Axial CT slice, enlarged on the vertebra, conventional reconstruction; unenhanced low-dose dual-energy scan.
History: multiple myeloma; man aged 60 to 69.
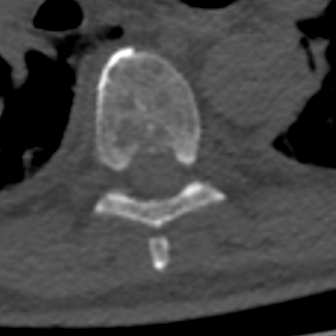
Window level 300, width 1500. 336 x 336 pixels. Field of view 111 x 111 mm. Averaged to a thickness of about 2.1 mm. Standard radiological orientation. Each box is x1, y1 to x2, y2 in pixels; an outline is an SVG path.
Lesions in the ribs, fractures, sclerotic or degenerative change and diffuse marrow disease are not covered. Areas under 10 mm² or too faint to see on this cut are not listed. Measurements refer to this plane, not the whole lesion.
The slice lies in the thoracic spine.
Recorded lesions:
Focal lytic lesion, 10 by 8 mm, at x1=117 y1=120 x2=144 y2=145.
Summary: one focal lytic lesion.